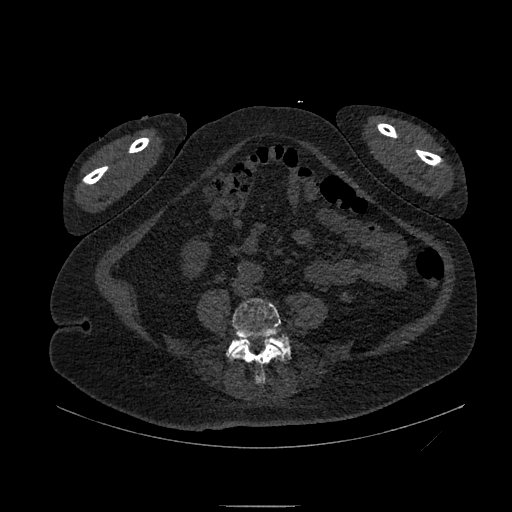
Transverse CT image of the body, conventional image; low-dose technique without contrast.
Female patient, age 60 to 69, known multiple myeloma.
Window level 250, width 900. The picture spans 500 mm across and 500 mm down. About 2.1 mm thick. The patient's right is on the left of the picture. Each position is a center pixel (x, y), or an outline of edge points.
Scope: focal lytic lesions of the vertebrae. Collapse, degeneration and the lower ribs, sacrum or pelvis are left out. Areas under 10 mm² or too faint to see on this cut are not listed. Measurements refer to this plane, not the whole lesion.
Lumbar spine.
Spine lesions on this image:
14 by 10 mm osteolytic lesion, in 5 parts (size of the first), center (270, 322), center (252, 308), center (268, 309), center (260, 315) and center (258, 329).
Summary: one osteolytic lesion.